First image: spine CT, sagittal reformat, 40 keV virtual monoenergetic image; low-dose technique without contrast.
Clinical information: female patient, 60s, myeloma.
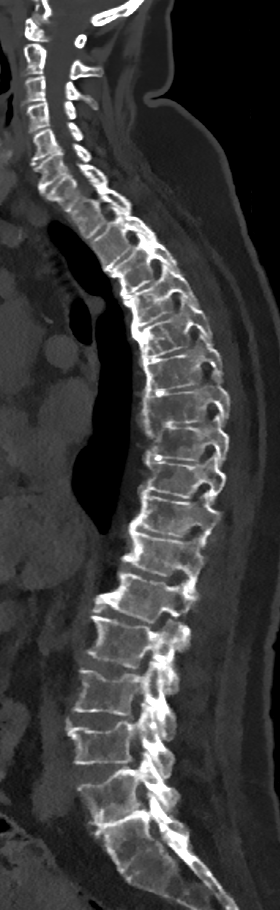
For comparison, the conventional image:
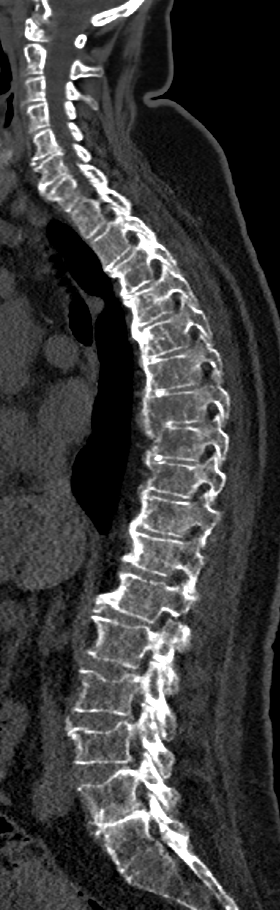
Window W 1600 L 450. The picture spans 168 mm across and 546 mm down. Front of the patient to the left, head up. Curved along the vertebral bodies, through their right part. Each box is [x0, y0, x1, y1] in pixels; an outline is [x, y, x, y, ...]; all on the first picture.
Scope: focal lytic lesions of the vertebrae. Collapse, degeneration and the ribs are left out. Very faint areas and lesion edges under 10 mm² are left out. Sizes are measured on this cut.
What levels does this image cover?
Vertebrae in view: C1 to L5.
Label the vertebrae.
C1: [25, 18, 86, 47]
C2: [24, 43, 101, 79]
C3: [24, 75, 97, 105]
C4: [27, 101, 75, 129]
C5: [31, 122, 81, 165]
C6: [35, 144, 90, 193]
C7: [43, 164, 106, 211]
T1: [72, 184, 130, 237]
T2: [91, 206, 155, 270]
T3: [110, 235, 176, 297]
T4: [125, 266, 196, 330]
T5: [132, 299, 210, 361]
T6: [143, 336, 221, 396]
T7: [143, 369, 229, 429]
T8: [145, 416, 228, 461]
T9: [143, 454, 225, 499]
T10: [130, 493, 220, 546]
T11: [123, 531, 204, 592]
T12: [95, 572, 195, 648]
L1: [88, 616, 180, 693]
L2: [74, 662, 176, 738]
L3: [66, 704, 173, 777]
L4: [79, 753, 178, 832]
L5: [102, 796, 188, 871]
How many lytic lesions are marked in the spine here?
Ten focal osteolytic lesions.
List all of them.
- Focal osteolytic lesion, 8 mm, at [28, 47, 33, 59].
- Focal osteolytic lesion, 8 mm, at [30, 80, 40, 91].
- Focal osteolytic lesion, 10 mm, at [47, 164, 56, 179].
- Focal osteolytic lesion, 16 mm, at [160, 329, 184, 348].
- Focal osteolytic lesion, 23 mm, seen as 2 separate areas, of which the first was measured, outline [164, 398, 178, 401, 182, 406, 180, 414, 177, 414, 175, 416, 168, 415, 165, 418, 159, 419, 157, 421, 155, 429, 152, 429, 150, 426, 150, 417, 154, 417, 155, 414, 153, 412, 150, 413, 152, 410, 151, 405, 159, 405] and [159, 430, 191, 453].
- Focal osteolytic lesion, 14 mm, at [155, 466, 172, 485].
- Focal osteolytic lesion, 15 mm, at [151, 502, 174, 524].
- Focal osteolytic lesion, 8 mm, at [180, 553, 191, 564].
- Focal osteolytic lesion, 8 mm, at [175, 597, 182, 609].
- Focal osteolytic lesion, 21 mm, at [93, 779, 126, 808].